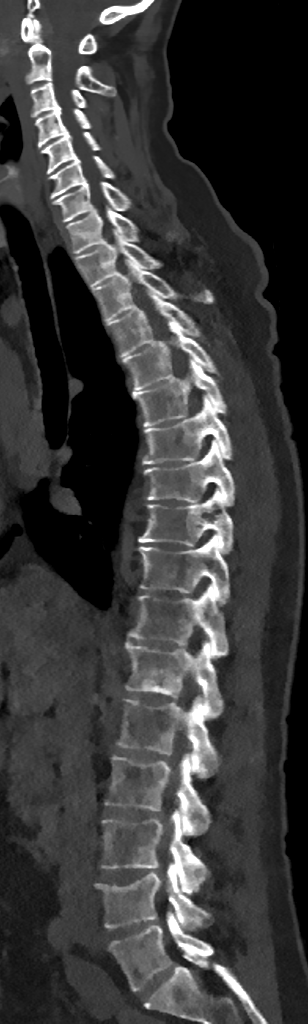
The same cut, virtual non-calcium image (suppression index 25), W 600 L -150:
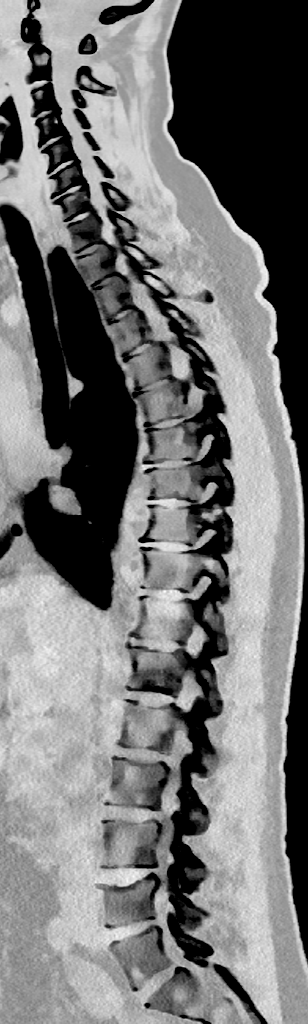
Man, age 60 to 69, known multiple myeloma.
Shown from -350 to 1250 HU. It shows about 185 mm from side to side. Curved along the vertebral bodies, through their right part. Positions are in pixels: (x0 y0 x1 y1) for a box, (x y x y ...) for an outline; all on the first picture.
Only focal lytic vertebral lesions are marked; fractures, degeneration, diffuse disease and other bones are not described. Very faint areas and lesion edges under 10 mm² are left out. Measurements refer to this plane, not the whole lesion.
First image: sagittal CT reformat of the spine, virtual monoenergetic reconstruction at 40 keV; low-dose technique without contrast.
Levels shown: C1 to L5.
Findings:
Lytic lesion, 8 x 6 mm, at (35 53 47 63).
Lytic lesion, 6 x 4 mm, at (175 473 182 481).
Lytic lesion, 6 x 4 mm, at (195 487 201 495).
Lytic lesion, 11 x 7 mm, at (202 510 219 522).
Lytic lesion, 16 x 10 mm, at (173 554 190 580).
Lytic lesion, 9 x 4 mm, at (127 721 133 735).
Lytic lesion, 12 x 8 mm, at (155 712 169 730).
Lytic lesion, 10 x 8 mm, at (125 767 140 779).
Lytic lesion, 5 x 3 mm, at (135 797 141 803).
Lytic lesion, 6 x 3 mm, at (134 969 141 977).